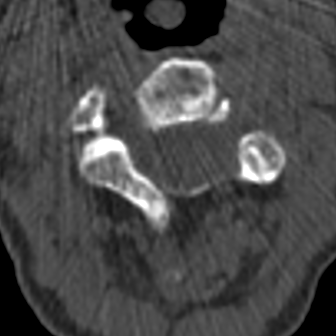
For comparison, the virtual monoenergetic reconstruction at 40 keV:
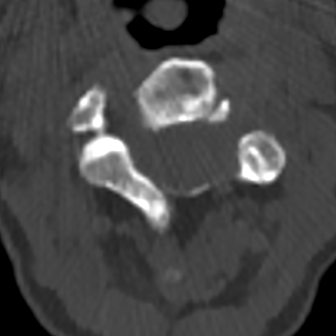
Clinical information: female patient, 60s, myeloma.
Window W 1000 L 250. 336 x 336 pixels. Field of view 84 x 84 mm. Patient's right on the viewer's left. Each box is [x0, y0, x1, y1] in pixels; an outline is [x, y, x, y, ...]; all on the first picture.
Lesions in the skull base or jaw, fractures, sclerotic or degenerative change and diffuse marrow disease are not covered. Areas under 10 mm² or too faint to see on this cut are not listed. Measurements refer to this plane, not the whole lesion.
Top picture: transverse CT image centered on the spine, conventional image; non-contrast, dual-layer spectral CT.
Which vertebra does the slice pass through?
Levels in the slice: C2 and C3.
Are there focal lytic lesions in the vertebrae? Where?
No lytic lesion is recorded on this cut.